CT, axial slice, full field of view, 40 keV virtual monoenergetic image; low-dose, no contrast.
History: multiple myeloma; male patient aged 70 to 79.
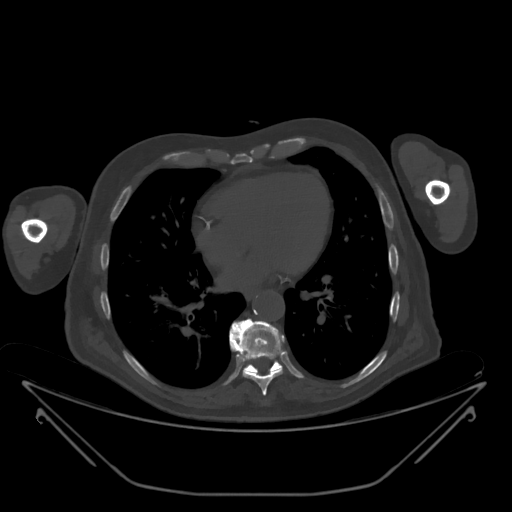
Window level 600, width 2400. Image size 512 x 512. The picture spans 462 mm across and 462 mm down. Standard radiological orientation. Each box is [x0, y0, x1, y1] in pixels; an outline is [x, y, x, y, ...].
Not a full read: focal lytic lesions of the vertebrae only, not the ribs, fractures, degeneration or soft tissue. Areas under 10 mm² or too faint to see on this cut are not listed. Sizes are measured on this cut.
Region: thoracic spine.
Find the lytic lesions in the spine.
No lytic lesion was outlined on this cut.